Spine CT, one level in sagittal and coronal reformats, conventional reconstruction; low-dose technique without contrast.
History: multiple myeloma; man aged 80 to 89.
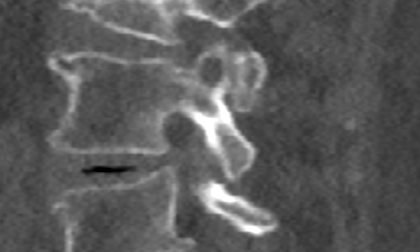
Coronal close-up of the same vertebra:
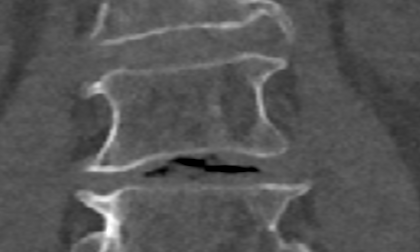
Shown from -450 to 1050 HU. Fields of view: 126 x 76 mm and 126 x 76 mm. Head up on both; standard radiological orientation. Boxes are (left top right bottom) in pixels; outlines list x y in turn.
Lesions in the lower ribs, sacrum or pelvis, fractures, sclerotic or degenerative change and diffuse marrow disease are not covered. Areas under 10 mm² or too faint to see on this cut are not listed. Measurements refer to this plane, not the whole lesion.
Region: lumbar spine.
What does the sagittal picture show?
24 x 16 mm focal osteolytic lesion, outline (112 66 116 67 119 75 116 83 120 87 130 81 135 72 142 73 142 86 139 99 123 113 123 120 113 135 107 140 99 140 88 129 89 115 81 112 78 106 85 83 95 76 104 75).
Partly shown focal osteolytic lesion, at (82 200 113 251).
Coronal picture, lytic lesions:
- 23 x 10 mm focal osteolytic lesion, at (221 64 255 141).
- Partly shown focal osteolytic lesion, at (84 244 99 251).
- Partly shown focal osteolytic lesion, in 2 parts, outline (231 200 241 202 245 206 255 220 255 226 251 233 236 245 239 251 218 251 222 244 229 243 237 237 232 229 234 211 229 203) and (254 232 276 251).
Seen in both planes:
Sagittal (78 66 142 140) matches coronal (221 64 255 141); AP 19 mm, transverse 10 mm, craniocaudal 23 mm.